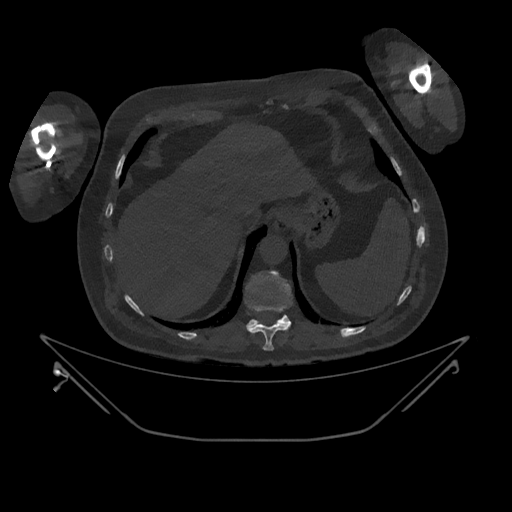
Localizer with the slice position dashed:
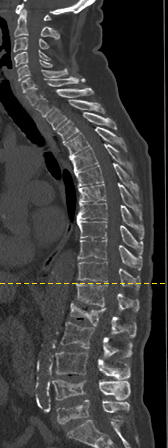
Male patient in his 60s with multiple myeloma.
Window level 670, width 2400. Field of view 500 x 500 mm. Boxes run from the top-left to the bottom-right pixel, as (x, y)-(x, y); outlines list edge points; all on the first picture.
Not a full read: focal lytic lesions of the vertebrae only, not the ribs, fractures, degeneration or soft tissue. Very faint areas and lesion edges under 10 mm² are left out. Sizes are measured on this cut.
First image: CT, axial slice, full field of view, virtual monoenergetic reconstruction at 40 keV; non-contrast, dual-layer spectral CT.
Levels in the slice: T11 and T12.
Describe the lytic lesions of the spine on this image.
No lytic lesion was outlined on this cut.